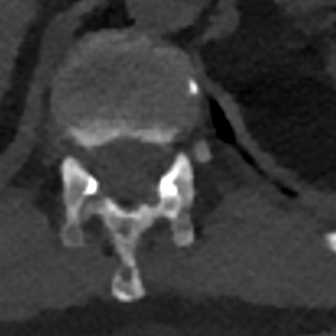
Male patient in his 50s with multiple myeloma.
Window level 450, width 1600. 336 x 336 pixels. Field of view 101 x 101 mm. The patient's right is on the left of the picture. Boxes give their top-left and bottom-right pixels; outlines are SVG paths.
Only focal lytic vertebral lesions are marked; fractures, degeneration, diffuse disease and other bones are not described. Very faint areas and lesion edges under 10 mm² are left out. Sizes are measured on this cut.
Axial CT slice, enlarged on the vertebra, monoenergetic 40 keV image; low-dose, no contrast.
Region: thoracic spine.
Levels in the slice: T11 and T12.
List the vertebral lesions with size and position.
No lytic lesion is recorded on this cut.